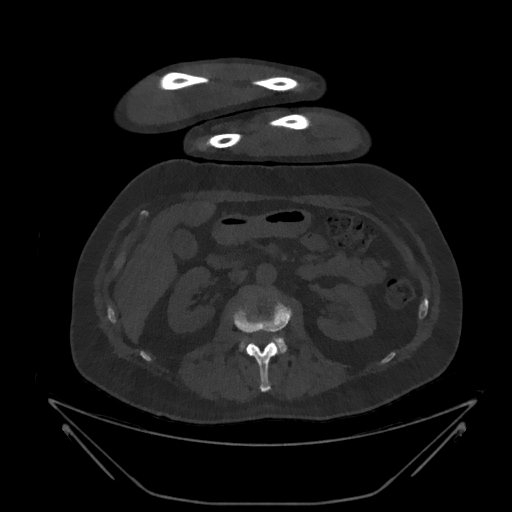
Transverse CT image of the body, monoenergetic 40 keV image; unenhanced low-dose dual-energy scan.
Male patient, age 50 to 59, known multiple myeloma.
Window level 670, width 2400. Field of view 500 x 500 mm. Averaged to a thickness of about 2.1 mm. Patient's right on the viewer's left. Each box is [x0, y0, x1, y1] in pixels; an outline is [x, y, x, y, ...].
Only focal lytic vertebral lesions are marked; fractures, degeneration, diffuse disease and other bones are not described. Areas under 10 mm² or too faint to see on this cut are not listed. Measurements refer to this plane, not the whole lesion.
Region: lumbar spine.
The slice cuts parts of L2 and L3.
L2 lies at [235, 306, 289, 391].
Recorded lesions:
No focal lytic lesion is marked on this image.